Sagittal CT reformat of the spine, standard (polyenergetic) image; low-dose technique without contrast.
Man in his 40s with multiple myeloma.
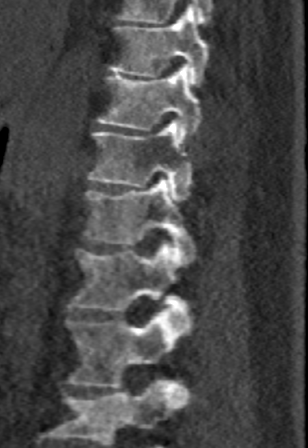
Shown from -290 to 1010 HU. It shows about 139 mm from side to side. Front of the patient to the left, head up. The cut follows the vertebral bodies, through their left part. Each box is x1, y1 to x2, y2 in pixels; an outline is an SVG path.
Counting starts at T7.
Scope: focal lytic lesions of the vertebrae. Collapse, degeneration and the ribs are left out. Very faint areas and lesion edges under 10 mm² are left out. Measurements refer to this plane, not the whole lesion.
Levels shown: T7 to L2.
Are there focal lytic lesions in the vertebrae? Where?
6 mm focal osteolytic lesion, at x1=152 y1=60 x2=162 y2=70. 6 mm focal osteolytic lesion, at x1=107 y1=136 x2=115 y2=147. Focal osteolytic lesion, 21 mm, at x1=133 y1=137 x2=179 y2=168; mean about 50 HU. Focal osteolytic lesion, 4 mm, at x1=103 y1=198 x2=111 y2=207. 8 mm focal osteolytic lesion, at x1=146 y1=205 x2=163 y2=220. Focal osteolytic lesion, 6 mm, at x1=128 y1=279 x2=138 y2=288. Focal osteolytic lesion, 5 mm, at x1=94 y1=363 x2=104 y2=370.
In all, seven focal osteolytic lesions on this image. The largest measures 21 mm.